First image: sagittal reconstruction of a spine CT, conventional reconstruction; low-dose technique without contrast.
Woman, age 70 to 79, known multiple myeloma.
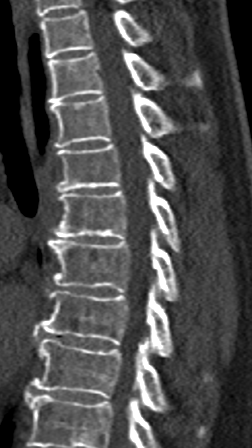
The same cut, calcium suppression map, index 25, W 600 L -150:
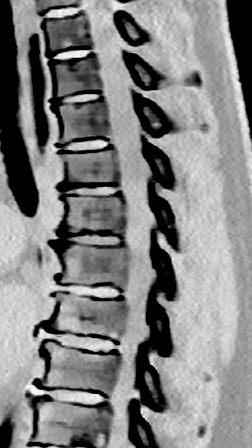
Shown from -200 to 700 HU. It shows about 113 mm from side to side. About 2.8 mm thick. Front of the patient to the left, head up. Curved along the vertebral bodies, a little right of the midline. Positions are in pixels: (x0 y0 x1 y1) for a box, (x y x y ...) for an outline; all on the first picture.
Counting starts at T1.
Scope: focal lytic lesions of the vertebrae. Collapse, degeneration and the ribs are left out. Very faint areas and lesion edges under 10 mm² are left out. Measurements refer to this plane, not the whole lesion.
The image shows T1 to T10.
Levels:
T1: (35 0 131 15)
T2: (40 11 146 57)
T3: (48 53 201 102)
T4: (52 93 172 145)
T5: (58 138 172 190)
T6: (56 182 177 248)
T7: (49 232 177 300)
T8: (35 289 172 356)
T9: (33 339 166 410)
T10: (25 393 156 447)
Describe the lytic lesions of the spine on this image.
[{"label": "focal lytic lesion", "size": "5 x 3 mm", "location": "(142 76 150 85)"},
{"label": "focal lytic lesion", "size": "13 x 5 mm", "location": "(70 198 82 226)"},
{"label": "focal lytic lesion", "size": "14 x 6 mm", "location": "(66 247 80 275)"},
{"label": "focal lytic lesion", "size": "5 x 4 mm", "location": "(70 319 78 329)"},
{"label": "focal lytic lesion", "size": "8 x 6 mm", "location": "(48 370 63 385)"},
{"label": "focal lytic lesion", "size": "8 x 5 mm", "location": "(52 351 65 363)"},
{"label": "focal lytic lesion", "size": "9 x 5 mm", "location": "(39 404 51 422)"},
{"label": "focal lytic lesion", "size": "4 x 2 mm", "location": "(99 434 104 443)"}]